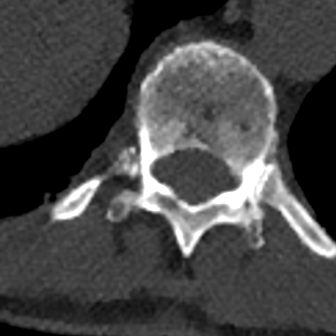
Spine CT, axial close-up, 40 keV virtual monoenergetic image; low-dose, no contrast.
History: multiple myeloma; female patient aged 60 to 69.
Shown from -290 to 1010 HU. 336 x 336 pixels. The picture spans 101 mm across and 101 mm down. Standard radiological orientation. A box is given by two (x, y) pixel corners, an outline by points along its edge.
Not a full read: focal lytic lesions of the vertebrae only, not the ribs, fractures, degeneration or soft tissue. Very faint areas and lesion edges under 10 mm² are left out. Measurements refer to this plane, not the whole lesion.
Region: thoracic spine.
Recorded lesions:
- Lytic lesion, 6 by 3 mm, at (204, 103)-(214, 121).